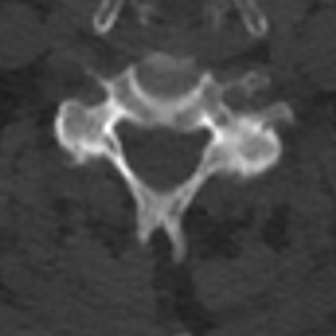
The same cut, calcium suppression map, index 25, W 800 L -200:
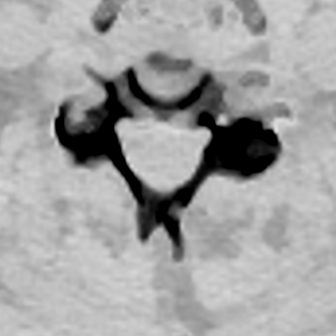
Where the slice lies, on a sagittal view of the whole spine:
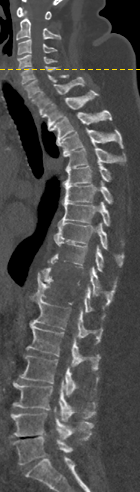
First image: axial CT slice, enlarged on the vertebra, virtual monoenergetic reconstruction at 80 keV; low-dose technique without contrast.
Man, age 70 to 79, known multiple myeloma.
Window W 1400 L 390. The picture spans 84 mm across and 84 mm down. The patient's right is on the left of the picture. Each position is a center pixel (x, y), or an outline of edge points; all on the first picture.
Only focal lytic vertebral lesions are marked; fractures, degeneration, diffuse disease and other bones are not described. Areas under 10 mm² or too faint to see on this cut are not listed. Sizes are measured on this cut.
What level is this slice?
The slice passes through C5.
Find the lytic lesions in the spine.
No lytic lesion was outlined on this cut.